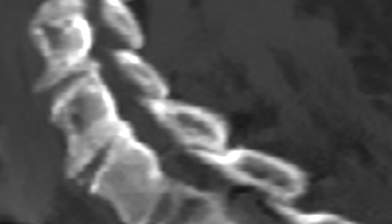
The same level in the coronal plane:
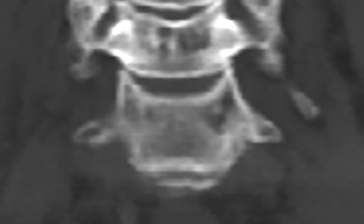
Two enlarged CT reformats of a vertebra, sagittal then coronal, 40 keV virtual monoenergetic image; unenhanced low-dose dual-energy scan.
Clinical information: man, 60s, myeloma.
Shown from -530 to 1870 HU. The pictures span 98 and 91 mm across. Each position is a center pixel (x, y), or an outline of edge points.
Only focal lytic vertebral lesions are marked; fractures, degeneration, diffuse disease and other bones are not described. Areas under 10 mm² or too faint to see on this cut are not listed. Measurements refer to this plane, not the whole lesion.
Cervical and thoracic spine.
Centered on C6. Neighbors in view: C4, C5, C7, T1 and T2.
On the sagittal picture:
6 x 3 mm focal osteolytic lesion, at center (49, 32).
5 x 3 mm focal osteolytic lesion, at center (75, 120).
7 x 4 mm focal osteolytic lesion, outline (187, 198) (194, 198) (201, 204) (183, 221) (180, 219) (181, 205).
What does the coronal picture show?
10 x 5 mm focal osteolytic lesion, outline (225, 92) (233, 95) (233, 110) (221, 128) (214, 129) (207, 124) (206, 117) (222, 111) (222, 94).
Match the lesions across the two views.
The lesion at center (75, 120) (sagittal) is the one at center (220, 110) (coronal): 4 mm front to back, 7 mm side to side, 9 mm tall.